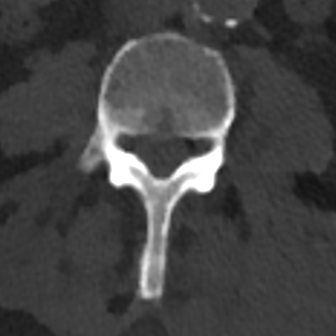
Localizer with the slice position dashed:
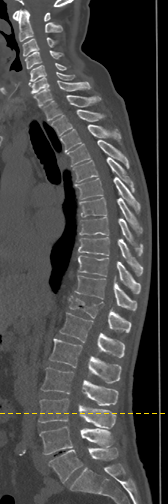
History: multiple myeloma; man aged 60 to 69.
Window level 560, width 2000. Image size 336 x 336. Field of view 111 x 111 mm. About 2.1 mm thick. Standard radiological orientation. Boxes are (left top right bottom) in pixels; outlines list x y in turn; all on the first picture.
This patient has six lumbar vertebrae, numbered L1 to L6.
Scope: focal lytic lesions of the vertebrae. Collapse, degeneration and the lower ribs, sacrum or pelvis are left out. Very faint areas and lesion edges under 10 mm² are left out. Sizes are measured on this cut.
First image: transverse CT image centered on the spine, virtual monoenergetic reconstruction at 40 keV; non-contrast, dual-layer spectral CT.
Level: L4.
Vertebra: (81 33 233 297).
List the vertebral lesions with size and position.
No lytic lesion was outlined on this cut.